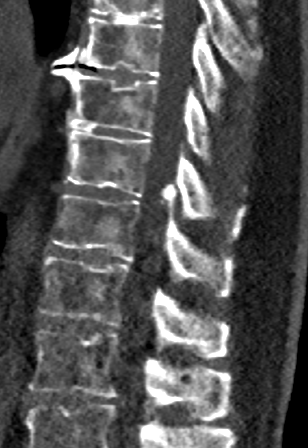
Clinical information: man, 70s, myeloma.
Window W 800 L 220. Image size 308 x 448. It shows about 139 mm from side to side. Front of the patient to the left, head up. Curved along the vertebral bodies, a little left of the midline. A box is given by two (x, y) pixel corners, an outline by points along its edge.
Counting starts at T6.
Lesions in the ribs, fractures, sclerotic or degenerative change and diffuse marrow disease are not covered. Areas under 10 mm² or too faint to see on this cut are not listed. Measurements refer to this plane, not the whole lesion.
Spine CT, sagittal reformat, conventional reconstruction; low-dose technique without contrast.
Levels shown: T6 to L2.
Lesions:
11 x 8 mm lytic lesion, at (100, 27)-(121, 43). Lytic lesion, 18 x 12 mm, at (81, 84)-(110, 119). Lytic lesion, 4 x 3 mm, at (144, 99)-(151, 107). Lytic lesion, 6 x 4 mm, at (98, 146)-(106, 156). Lytic lesion, 6 x 4 mm, at (51, 229)-(63, 238). Lytic lesion, 15 x 10 mm, outline (105, 337) (108, 339) (108, 354) (102, 358) (102, 365) (97, 368) (96, 352) (94, 350) (87, 350) (87, 348) (94, 350).
In all, six lytic lesions on this image. The largest measures 18 x 12 mm.